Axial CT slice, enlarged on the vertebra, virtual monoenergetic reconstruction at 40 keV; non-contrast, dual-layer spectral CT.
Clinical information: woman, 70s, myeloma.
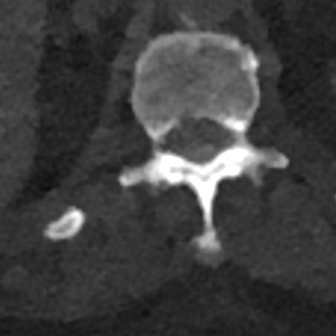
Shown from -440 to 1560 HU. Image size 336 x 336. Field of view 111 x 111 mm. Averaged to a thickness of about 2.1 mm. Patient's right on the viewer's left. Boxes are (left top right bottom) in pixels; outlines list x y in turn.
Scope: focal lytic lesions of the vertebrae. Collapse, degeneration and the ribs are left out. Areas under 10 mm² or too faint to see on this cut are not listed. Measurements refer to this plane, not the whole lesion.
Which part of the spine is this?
The slice lies in the thoracic spine.
The vertebra's cross-section is at (120 32 285 247).
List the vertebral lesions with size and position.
No lytic lesion was outlined on this cut.